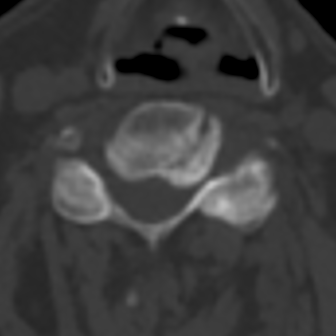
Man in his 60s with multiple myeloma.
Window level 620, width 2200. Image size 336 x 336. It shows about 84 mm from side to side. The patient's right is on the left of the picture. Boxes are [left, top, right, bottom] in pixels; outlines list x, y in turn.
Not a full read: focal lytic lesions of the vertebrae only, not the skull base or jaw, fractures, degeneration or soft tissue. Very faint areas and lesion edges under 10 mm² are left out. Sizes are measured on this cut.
Spine CT, axial close-up, standard (polyenergetic) image; unenhanced low-dose dual-energy scan.
The slice lies in the cervical spine.
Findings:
No lytic lesion is recorded on this cut.